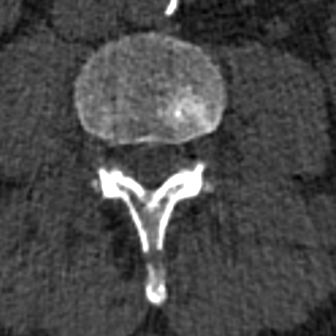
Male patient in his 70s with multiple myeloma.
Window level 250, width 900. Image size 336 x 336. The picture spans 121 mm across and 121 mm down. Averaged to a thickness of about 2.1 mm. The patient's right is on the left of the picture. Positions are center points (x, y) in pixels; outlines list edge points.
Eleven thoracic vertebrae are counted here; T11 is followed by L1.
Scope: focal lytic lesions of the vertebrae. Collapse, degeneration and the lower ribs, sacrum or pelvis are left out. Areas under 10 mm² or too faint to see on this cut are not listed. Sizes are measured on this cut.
Transverse CT image centered on the spine, conventional image; low-dose, no contrast.
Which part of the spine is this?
The slice lies in the lumbar spine.
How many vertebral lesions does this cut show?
One focal osteolytic lesion.
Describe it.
- Focal osteolytic lesion, 6 x 4 mm, at center (155, 260).